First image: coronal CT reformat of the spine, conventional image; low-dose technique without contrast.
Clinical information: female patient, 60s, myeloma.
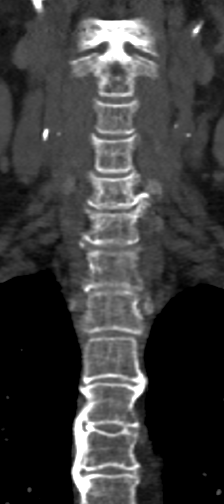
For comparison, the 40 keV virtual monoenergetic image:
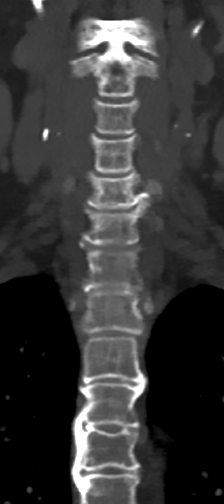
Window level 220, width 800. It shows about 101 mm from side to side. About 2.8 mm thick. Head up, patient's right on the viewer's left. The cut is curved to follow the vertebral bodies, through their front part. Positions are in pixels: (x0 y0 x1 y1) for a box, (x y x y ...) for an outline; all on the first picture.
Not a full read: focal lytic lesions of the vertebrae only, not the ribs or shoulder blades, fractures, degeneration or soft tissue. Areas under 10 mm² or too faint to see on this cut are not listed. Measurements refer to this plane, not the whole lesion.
Levels shown: C1 to T5.
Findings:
Focal osteolytic lesion, 8 mm, at (108 62 123 74). Focal osteolytic lesion, 5 mm, at (117 192 125 201). 6 mm focal osteolytic lesion, at (122 224 128 235). Focal osteolytic lesion, 20 mm, at (89 436 129 464).
Summary: four focal osteolytic lesions. Largest: 20 mm.